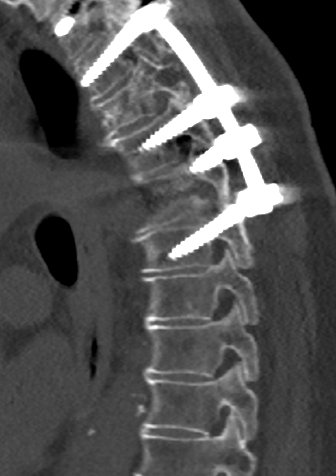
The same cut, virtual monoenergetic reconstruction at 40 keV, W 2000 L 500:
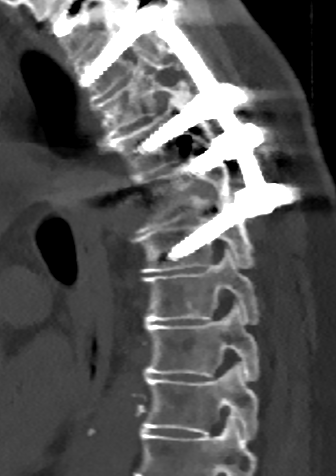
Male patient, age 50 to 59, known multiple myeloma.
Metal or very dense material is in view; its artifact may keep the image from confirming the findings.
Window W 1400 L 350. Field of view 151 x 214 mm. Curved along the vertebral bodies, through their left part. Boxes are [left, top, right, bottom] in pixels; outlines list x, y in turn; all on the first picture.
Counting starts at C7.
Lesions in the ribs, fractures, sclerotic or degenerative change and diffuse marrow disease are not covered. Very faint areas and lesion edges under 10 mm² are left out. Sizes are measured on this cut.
First image: sagittal CT reformat of the spine, standard (polyenergetic) image; non-contrast, dual-layer spectral CT.
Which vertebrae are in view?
Levels shown: C7 to T10.
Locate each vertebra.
C7: [1, 0, 56, 19]; T1: [53, 0, 139, 58]; T2: [75, 15, 162, 99]; T3: [94, 57, 188, 138]; T4: [109, 108, 214, 179]; T5: [138, 146, 230, 229]; T6: [139, 205, 251, 271]; T7: [146, 251, 258, 323]; T8: [146, 305, 258, 380]; T9: [143, 364, 258, 440]; T10: [135, 417, 256, 475]
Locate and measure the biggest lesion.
9 x 5 mm focal lytic lesion, at [122, 95, 134, 111].
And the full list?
5 x 4 mm focal lytic lesion, at [70, 39, 79, 49].
9 x 5 mm focal lytic lesion, at [122, 95, 134, 111].
7 x 5 mm focal lytic lesion, in 2 parts (size of the first), [181, 337, 193, 349] and [164, 339, 178, 349].